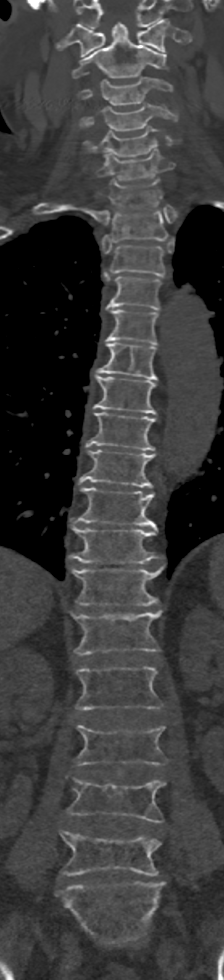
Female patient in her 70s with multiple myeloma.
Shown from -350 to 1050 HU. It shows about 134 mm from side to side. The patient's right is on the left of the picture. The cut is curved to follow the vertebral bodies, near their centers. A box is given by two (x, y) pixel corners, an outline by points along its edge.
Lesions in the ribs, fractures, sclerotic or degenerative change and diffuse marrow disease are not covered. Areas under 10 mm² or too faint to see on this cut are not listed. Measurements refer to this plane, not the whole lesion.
Coronal reconstruction of a spine CT, standard (polyenergetic) image; non-contrast, dual-layer spectral CT.
Vertebrae in view: C1 to L5.
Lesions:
Focal osteolytic lesion, 16 x 11 mm, at (114, 46)-(137, 63).
Focal osteolytic lesion, 7 x 4 mm, at (111, 139)-(120, 147).
Focal osteolytic lesion, 4 x 3 mm, at (145, 163)-(150, 168).
Focal osteolytic lesion, 6 x 3 mm, at (111, 184)-(119, 192).
Focal osteolytic lesion, 5 x 3 mm, at (117, 256)-(122, 263).
Focal osteolytic lesion, 4 x 3 mm, at (147, 285)-(153, 290).
Focal osteolytic lesion, 4 x 4 mm, at (143, 325)-(149, 331).
Focal osteolytic lesion, 15 x 9 mm, at (114, 348)-(130, 371).
Focal osteolytic lesion, 8 x 6 mm, at (102, 418)-(112, 427).
Focal osteolytic lesion, 7 x 4 mm, at (128, 459)-(135, 467).
Focal osteolytic lesion, 13 x 9 mm, at (93, 496)-(111, 510).
Focal osteolytic lesion, 9 x 6 mm, at (88, 736)-(98, 748).
Focal osteolytic lesion, 5 x 3 mm, at (132, 748)-(137, 754).
Focal osteolytic lesion, 16 x 13 mm, at (128, 789)-(151, 813).
Focal osteolytic lesion, 12 x 9 mm, at (130, 844)-(145, 861).
Focal osteolytic lesion, 6 x 4 mm, at (79, 901)-(88, 907).